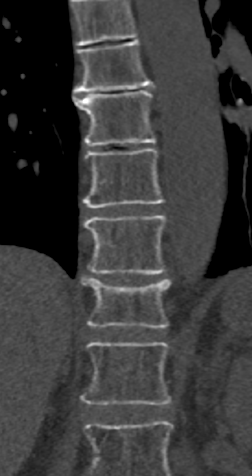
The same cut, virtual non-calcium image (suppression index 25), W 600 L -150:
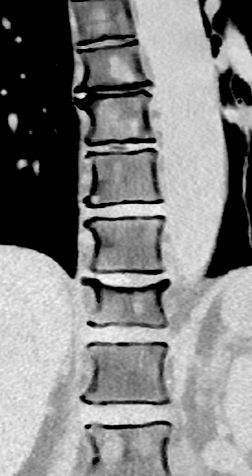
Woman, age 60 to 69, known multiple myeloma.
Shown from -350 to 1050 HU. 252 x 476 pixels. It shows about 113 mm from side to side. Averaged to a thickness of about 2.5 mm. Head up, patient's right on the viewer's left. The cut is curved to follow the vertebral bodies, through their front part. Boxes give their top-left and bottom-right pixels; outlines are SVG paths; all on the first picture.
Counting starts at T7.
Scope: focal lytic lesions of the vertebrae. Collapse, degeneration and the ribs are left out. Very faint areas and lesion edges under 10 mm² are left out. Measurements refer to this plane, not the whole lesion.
Top picture: spine CT, coronal reformat, conventional reconstruction; low-dose technique without contrast.
Levels shown: T7 to L2.
Levels:
T7: x1=72 y1=0 x2=135 y2=43; T8: x1=74 y1=42 x2=150 y2=91; T9: x1=74 y1=91 x2=154 y2=144; T10: x1=83 y1=149 x2=163 y2=208; T11: x1=83 y1=216 x2=165 y2=273; T12: x1=81 y1=279 x2=170 y2=328; L1: x1=81 y1=342 x2=170 y2=404; L2: x1=83 y1=422 x2=172 y2=475
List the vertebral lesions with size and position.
| Finding | Size | Location |
|---|---|---|
| lytic lesion | 11 by 6 mm | x1=94 y1=6 x2=106 y2=30 |
| lytic lesion | 14 by 8 mm | x1=111 y1=55 x2=132 y2=80 |
| lytic lesion | 12 by 5 mm | x1=109 y1=163 x2=121 y2=189 |
| lytic lesion | 10 by 5 mm | x1=142 y1=224 x2=153 y2=245 |
| lytic lesion | 9 by 4 mm | x1=133 y1=295 x2=142 y2=314 |
| lytic lesion | 18 by 11 mm | x1=98 y1=431 x2=122 y2=471 |
| lytic lesion | 8 by 6 mm | x1=140 y1=435 x2=152 y2=452 |